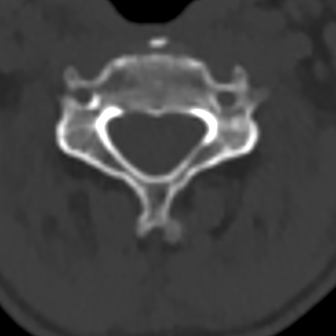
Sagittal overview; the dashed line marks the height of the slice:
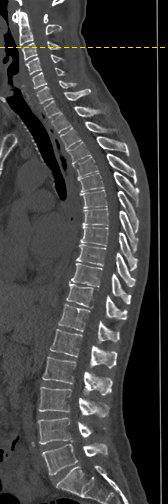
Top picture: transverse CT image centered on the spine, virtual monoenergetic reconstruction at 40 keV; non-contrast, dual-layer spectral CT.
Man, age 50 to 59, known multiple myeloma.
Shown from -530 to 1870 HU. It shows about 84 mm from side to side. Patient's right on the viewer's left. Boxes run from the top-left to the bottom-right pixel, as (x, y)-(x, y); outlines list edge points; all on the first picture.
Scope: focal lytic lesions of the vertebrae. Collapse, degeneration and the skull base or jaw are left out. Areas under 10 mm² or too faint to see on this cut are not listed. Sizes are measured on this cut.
The slice passes through C3.
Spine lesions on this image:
[{"label": "focal lytic lesion", "size": "9 by 5 mm", "location": "(100, 70)-(136, 90)"}]